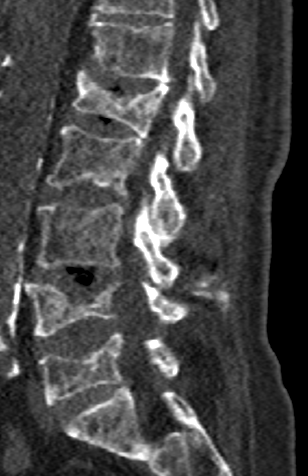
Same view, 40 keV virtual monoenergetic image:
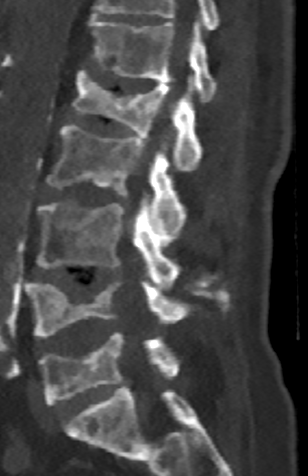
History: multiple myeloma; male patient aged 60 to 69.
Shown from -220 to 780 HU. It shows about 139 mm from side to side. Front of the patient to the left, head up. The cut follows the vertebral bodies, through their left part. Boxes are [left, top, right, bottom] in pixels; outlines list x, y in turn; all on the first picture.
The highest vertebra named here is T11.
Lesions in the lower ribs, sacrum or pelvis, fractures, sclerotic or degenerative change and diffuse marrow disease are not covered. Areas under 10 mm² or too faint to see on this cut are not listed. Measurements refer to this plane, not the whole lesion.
First image: spine CT, sagittal reformat, standard (polyenergetic) image; low-dose technique without contrast.
Vertebrae in view: T11 to L5.
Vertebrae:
T11: [95, 0, 219, 29]
T12: [89, 18, 215, 101]
L1: [73, 71, 200, 169]
L2: [47, 126, 185, 243]
L3: [36, 204, 208, 284]
L4: [25, 282, 224, 336]
L5: [39, 333, 178, 403]
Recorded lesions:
0.6 x 0.4 cm focal lytic lesion, at [105, 56, 115, 66]. Focal lytic lesion, 1.7 x 0.8 cm, seen as 2 separate areas, of which the first was measured, [46, 224, 64, 261] and [69, 211, 87, 220]. Focal lytic lesion, 1.8 x 1.4 cm, outline [50, 360, 56, 360, 59, 363, 73, 362, 85, 365, 79, 367, 76, 370, 76, 375, 72, 377, 64, 372, 61, 373, 59, 377, 59, 379, 63, 381, 63, 392, 61, 394, 58, 386, 49, 382].
Summary: three focal lytic lesions.